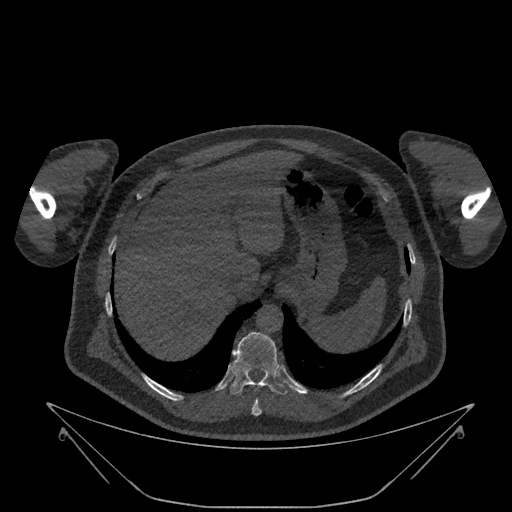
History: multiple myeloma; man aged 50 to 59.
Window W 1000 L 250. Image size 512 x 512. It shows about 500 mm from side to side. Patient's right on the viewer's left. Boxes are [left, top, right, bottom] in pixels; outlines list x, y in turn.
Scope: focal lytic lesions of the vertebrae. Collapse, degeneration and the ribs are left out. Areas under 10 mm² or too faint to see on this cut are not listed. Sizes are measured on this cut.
CT, axial slice, full field of view, conventional image; low-dose technique without contrast.
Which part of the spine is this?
Thoracic spine.
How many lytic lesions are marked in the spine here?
No focal lytic lesion is marked on this image.